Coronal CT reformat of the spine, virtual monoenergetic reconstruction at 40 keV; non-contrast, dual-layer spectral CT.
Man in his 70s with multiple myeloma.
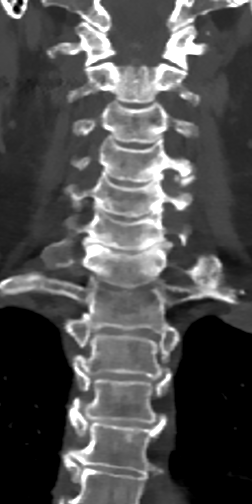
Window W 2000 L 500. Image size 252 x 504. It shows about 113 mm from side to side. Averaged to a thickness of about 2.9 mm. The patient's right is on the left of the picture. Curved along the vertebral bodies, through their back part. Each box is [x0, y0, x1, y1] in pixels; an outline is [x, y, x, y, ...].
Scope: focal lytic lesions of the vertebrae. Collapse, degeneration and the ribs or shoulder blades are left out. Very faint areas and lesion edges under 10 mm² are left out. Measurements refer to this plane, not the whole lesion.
Vertebrae in view: C1 to T5.
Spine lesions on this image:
Focal osteolytic lesion, 14 x 4 mm, at [114, 192, 145, 200]. 5 x 4 mm focal osteolytic lesion, at [145, 294, 154, 302]. 7 x 4 mm focal osteolytic lesion, at [130, 347, 139, 360].
Total: three focal osteolytic lesions. The largest measures 14 x 4 mm.